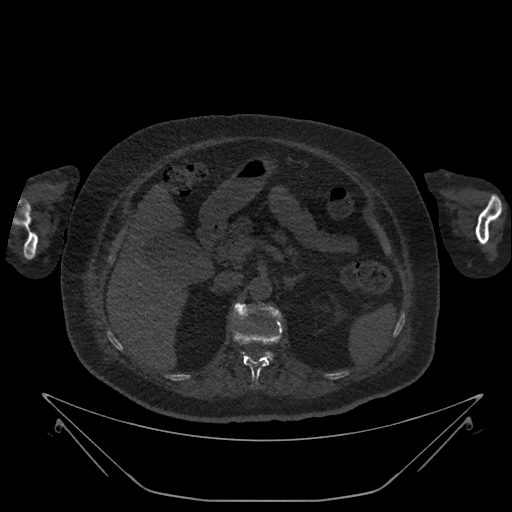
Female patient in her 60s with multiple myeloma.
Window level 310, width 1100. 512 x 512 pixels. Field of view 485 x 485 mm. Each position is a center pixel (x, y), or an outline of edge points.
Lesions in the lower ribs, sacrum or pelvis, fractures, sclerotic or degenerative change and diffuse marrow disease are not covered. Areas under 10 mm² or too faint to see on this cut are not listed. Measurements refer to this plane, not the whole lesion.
Axial CT slice of the trunk, standard (polyenergetic) image; non-contrast, dual-layer spectral CT.
Region: thoracic and lumbar spine.
Levels in the slice: T12 and L1.
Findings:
No lytic lesion is recorded on this cut.